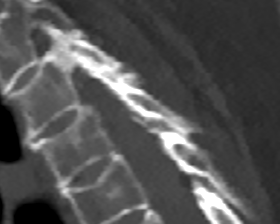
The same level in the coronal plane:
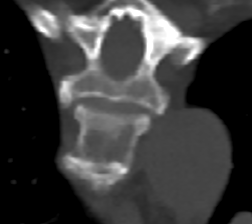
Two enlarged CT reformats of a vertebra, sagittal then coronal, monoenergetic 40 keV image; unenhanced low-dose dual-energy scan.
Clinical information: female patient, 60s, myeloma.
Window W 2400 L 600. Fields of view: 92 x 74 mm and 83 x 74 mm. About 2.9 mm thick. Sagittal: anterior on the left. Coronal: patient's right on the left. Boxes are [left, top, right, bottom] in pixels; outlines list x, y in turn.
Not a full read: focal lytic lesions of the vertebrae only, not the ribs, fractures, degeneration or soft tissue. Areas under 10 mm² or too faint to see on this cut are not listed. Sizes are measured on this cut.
Thoracic spine.
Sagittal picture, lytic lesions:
Partly shown focal osteolytic lesion, at [0, 0, 25, 48]. Focal osteolytic lesion, partly shown, at [0, 57, 18, 77]. 5 by 3 mm focal osteolytic lesion, at [34, 9, 50, 17]. 11 by 8 mm focal osteolytic lesion, at [50, 144, 79, 173]. Focal osteolytic lesion, partly shown, at [75, 193, 103, 223].
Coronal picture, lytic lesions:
13 by 6 mm focal osteolytic lesion, in 2 parts (size of the first), outline [124, 127, 131, 127, 133, 130, 131, 139, 127, 143, 128, 150, 107, 158, 105, 153, 110, 150, 108, 147, 117, 142] and [83, 130, 104, 155].